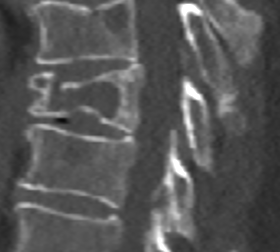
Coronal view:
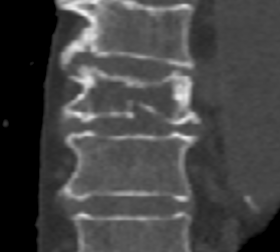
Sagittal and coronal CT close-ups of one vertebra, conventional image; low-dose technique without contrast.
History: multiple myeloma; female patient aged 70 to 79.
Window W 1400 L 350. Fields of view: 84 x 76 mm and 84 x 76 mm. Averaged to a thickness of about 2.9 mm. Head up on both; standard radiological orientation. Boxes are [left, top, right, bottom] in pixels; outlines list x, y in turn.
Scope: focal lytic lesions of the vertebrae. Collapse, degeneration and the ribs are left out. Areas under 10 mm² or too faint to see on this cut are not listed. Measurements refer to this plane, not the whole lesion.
Thoracic spine.
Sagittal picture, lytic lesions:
[{"label": "focal lytic lesion", "size": "0.9 x 0.7 cm", "location": "[105, 4, 127, 33]", "density": "mean about 40 HU"},
{"label": "focal lytic lesion", "size": "2.1 x 1.1 cm", "location": "[50, 78, 117, 117]", "density": "mean about 50 HU"},
{"label": "focal lytic lesion", "size": "0.9 x 0.8 cm", "location": "[63, 136, 88, 165]", "density": "mean about 60 HU"}]
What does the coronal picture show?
[{"label": "focal lytic lesion", "size": "2.6 x 1.0 cm", "location": "[88, 81, 174, 117]", "density": "mean about 40 HU"},
{"label": "focal lytic lesion", "size": "1.2 x 0.8 cm", "location": "[120, 140, 158, 166]", "density": "mean about 80 HU"}]
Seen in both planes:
Sagittal [50, 78, 117, 117] matches coronal [88, 81, 174, 117]; AP 20 mm, transverse 26 mm, craniocaudal 12 mm.
Sagittal [63, 136, 88, 165] matches coronal [120, 140, 158, 166]; AP 8 mm, transverse 12 mm, craniocaudal 9 mm.